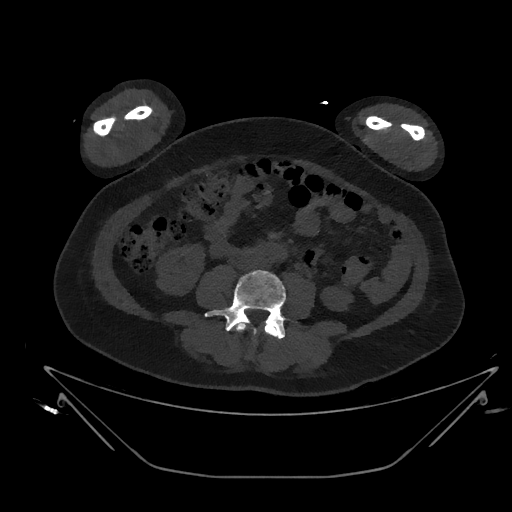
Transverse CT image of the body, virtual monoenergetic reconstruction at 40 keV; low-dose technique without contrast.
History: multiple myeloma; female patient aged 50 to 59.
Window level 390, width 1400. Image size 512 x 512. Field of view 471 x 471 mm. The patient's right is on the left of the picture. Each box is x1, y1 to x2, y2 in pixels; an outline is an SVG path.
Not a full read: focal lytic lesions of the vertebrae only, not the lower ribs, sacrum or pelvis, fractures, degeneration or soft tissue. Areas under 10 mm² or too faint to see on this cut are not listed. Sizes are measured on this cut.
Lumbar spine.
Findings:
No focal lytic lesion is marked on this image.